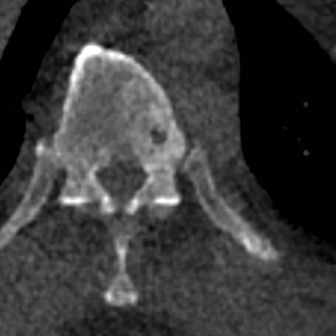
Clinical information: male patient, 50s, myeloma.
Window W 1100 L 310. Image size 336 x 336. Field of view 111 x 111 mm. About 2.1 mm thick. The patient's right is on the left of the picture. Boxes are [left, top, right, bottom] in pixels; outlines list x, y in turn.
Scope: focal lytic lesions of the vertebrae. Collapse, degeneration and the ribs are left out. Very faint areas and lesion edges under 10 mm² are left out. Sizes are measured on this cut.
Axial CT slice, enlarged on the vertebra, standard (polyenergetic) image; low-dose, no contrast.
Region: thoracic spine.
Levels in the slice: T10 and T11.
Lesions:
| Label | Size on this cut | Position |
|---|---|---|
| focal osteolytic lesion | 6 mm | [152, 129, 166, 142] |